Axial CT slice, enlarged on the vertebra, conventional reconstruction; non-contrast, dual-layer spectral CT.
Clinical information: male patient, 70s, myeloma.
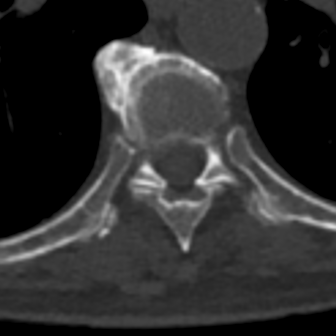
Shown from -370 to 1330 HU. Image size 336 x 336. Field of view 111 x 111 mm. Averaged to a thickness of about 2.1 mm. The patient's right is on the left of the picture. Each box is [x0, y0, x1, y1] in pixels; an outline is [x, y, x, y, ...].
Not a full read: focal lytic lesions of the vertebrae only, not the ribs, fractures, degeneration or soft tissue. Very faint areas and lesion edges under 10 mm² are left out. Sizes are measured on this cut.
The slice lies in the thoracic spine.
The vertebra's cross-section is at [96, 43, 220, 249].
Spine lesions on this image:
No lytic lesion was outlined on this cut.